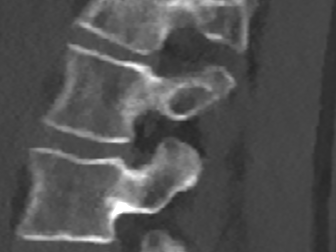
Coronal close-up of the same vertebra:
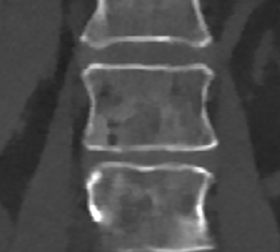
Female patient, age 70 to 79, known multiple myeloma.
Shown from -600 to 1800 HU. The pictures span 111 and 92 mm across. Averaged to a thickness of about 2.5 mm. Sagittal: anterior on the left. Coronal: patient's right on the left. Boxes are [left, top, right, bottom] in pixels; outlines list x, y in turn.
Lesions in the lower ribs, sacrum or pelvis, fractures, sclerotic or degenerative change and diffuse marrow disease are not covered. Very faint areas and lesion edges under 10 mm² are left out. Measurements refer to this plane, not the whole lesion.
Two enlarged CT reformats of a vertebra, sagittal then coronal, virtual monoenergetic reconstruction at 40 keV; low-dose, no contrast.
Region: thoracic and lumbar spine.
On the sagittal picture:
- 11 x 5 mm focal osteolytic lesion, at [102, 75, 118, 107].
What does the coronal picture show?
- 8 x 5 mm focal osteolytic lesion, at [97, 85, 111, 109].
- 10 x 5 mm focal osteolytic lesion, at [184, 87, 201, 115].
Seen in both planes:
The lesion at [102, 75, 118, 107] (sagittal) is the one at [184, 87, 201, 115] (coronal): 5 mm front to back, 6 mm side to side, 11 mm tall.